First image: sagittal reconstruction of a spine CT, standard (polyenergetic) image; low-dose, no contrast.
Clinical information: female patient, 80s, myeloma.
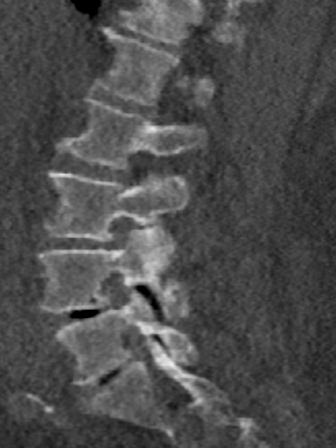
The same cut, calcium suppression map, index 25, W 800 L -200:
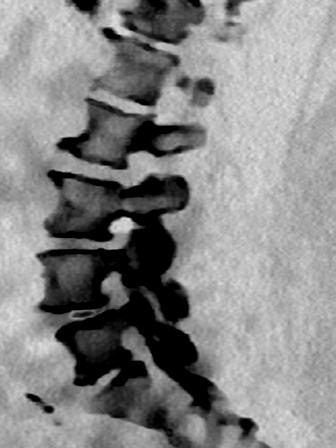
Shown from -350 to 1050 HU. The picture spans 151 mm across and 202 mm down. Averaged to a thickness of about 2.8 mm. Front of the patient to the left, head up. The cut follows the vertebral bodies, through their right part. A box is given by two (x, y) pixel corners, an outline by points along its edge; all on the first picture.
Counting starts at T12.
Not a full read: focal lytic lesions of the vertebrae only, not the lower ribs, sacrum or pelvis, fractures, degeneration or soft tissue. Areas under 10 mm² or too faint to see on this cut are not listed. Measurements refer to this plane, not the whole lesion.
Vertebrae in view: T12 to L5.
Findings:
No focal lytic lesion is marked on this image.